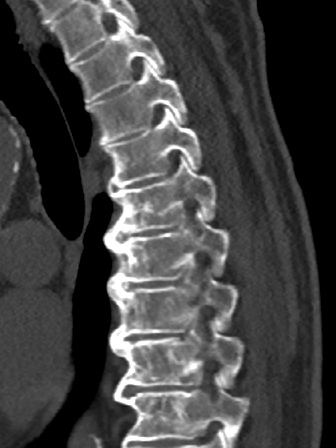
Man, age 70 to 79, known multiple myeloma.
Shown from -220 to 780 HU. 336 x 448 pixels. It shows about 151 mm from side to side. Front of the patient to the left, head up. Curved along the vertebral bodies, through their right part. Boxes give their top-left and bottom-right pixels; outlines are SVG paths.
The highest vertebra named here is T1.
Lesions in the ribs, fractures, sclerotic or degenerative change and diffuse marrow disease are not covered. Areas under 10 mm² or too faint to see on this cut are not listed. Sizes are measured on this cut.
Spine CT, sagittal reformat, conventional image; low-dose, no contrast.
Vertebrae in view: T1 to T11.
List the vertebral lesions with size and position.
Osteolytic lesion, 12 by 8 mm, at x1=93 y1=63 x2=115 y2=87.
In all, one osteolytic lesion on this image.